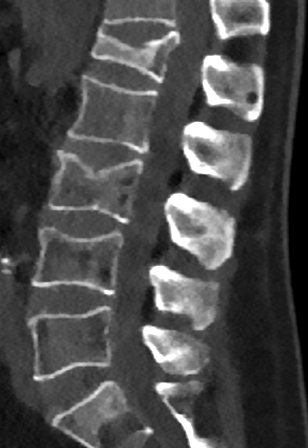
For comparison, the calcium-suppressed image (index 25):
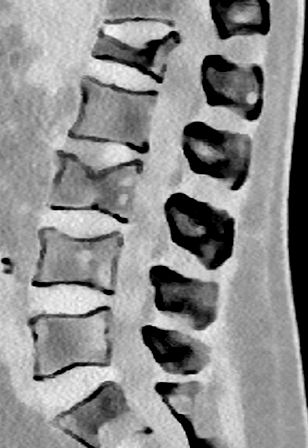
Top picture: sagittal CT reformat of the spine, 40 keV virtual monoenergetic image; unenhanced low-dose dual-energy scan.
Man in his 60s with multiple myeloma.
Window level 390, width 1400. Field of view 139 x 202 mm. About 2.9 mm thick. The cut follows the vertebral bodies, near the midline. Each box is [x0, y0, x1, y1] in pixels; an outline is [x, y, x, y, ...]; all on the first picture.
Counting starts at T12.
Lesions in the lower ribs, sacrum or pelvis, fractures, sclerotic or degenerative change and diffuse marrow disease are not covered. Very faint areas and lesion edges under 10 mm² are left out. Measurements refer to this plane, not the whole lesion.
The image shows T12 to L5.
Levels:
T12: [104, 0, 269, 38]
L1: [91, 30, 262, 119]
L2: [68, 76, 249, 189]
L3: [49, 150, 234, 269]
L4: [31, 228, 215, 327]
L5: [27, 306, 200, 378]
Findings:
14 mm lytic lesion, at [150, 45, 168, 74]. 5 mm lytic lesion, at [248, 93, 256, 102]. 9 mm lytic lesion, at [74, 186, 90, 197]. 9 mm lytic lesion, at [99, 266, 110, 285]. Lytic lesion, 11 mm, at [87, 329, 106, 349].
Total: five lytic lesions. Largest: 14 mm.